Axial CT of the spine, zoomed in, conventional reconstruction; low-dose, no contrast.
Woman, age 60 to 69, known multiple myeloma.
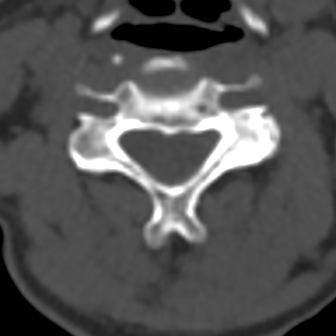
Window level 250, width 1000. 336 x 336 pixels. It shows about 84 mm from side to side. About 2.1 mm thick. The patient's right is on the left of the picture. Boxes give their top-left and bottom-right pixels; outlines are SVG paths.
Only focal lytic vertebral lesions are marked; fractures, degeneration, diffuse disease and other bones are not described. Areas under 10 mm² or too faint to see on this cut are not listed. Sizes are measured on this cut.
The slice lies in the cervical spine.
Recorded lesions:
No lytic lesion is recorded on this cut.